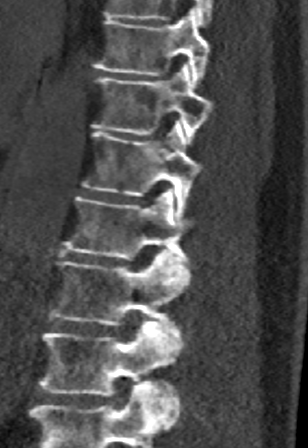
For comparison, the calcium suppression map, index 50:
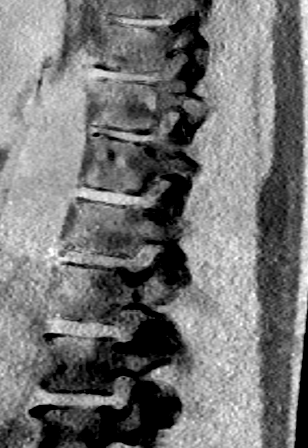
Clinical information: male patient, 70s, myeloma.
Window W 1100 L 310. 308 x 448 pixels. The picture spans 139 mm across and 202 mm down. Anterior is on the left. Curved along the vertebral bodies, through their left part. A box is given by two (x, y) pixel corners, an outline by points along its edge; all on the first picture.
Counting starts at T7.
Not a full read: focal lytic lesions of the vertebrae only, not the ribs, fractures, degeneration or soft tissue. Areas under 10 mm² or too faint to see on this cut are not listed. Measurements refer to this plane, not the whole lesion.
Top picture: sagittal reconstruction of a spine CT, conventional reconstruction; low-dose technique without contrast.
Vertebrae in view: T7 to L2.
Vertebrae:
T7: (105, 0)-(211, 26)
T8: (95, 10)-(209, 85)
T9: (93, 65)-(213, 143)
T10: (82, 122)-(200, 217)
T11: (62, 190)-(191, 263)
T12: (49, 251)-(189, 324)
L1: (39, 322)-(181, 428)
L2: (30, 382)-(178, 447)
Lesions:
| Label | Size on this cut | Position |
|---|---|---|
| lytic lesion | partly visible | (134, 0)-(144, 12) |
| lytic lesion | partly visible | (158, 0)-(172, 15) |
| lytic lesion | 7 by 5 mm | (154, 53)-(165, 67) |
| lytic lesion | 11 by 7 mm, mean about 40 HU | (138, 86)-(154, 108) |
| lytic lesion | 6 by 4 mm | seen as 2 separate areas, of which the first was measured, (90, 173)-(98, 185) and (119, 153)-(124, 166) |
| lytic lesion | 12 by 7 mm, mean about 0 HU | (136, 221)-(163, 235) |
| lytic lesion | 8 by 4 mm | (134, 293)-(150, 303) |
| lytic lesion | 11 by 5 mm, mean about 20 HU | (69, 341)-(93, 351) |